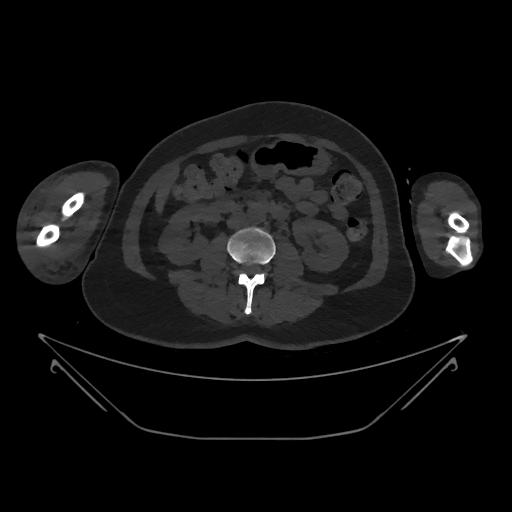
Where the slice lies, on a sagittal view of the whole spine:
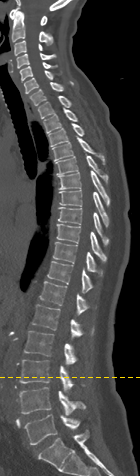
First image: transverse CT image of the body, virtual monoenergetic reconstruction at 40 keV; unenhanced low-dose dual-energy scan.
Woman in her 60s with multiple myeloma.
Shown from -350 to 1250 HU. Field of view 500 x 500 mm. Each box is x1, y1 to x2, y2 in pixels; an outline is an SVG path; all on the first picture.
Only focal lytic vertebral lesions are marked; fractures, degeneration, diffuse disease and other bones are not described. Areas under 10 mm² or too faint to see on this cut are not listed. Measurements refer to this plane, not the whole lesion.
This is L3.
Lesions:
No lytic lesion was outlined on this cut.